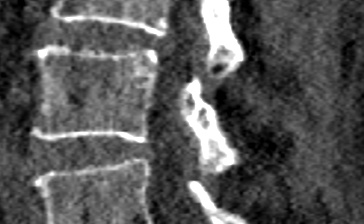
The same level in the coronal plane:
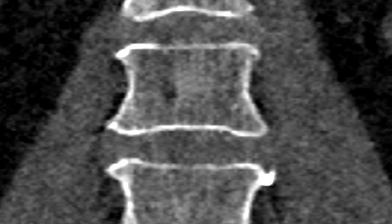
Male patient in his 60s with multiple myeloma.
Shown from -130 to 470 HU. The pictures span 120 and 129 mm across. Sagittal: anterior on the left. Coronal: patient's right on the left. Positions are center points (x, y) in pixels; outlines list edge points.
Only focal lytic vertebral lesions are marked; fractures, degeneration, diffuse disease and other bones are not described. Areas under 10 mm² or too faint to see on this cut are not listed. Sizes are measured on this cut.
Sagittal and coronal CT close-ups of one vertebra, conventional reconstruction; low-dose, no contrast.
Region: lumbar spine.
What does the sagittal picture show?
[{"label": "lytic lesion", "size": "7 by 6 mm", "location": "center (76, 98)"},
{"label": "lytic lesion", "size": "partly shown", "location": "center (138, 218)"}]
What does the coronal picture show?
[{"label": "lytic lesion", "size": "11 by 6 mm", "location": "outline (158, 72) (168, 82) (174, 79) (174, 90) (177, 96) (171, 100) (170, 104) (158, 86) (162, 83) (157, 79)"}]
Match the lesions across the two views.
The lesion at center (76, 98) (sagittal) is the one at center (167, 88) (coronal): 6 mm front to back, 7 mm side to side, 11 mm tall.